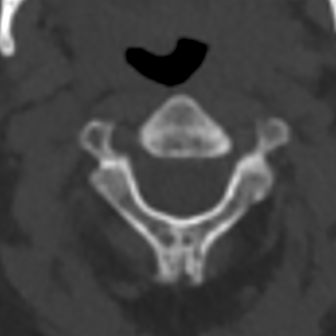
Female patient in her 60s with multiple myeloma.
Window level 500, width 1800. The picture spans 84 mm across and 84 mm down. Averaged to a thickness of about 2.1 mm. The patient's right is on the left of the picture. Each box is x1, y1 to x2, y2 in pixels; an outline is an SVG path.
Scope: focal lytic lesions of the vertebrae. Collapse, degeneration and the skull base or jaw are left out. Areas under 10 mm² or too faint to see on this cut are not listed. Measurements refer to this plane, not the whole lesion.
Axial CT of the spine, zoomed in, standard (polyenergetic) image; low-dose, no contrast.
Level: C2.
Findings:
No lytic lesion is recorded on this cut.